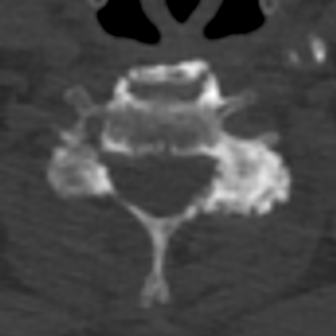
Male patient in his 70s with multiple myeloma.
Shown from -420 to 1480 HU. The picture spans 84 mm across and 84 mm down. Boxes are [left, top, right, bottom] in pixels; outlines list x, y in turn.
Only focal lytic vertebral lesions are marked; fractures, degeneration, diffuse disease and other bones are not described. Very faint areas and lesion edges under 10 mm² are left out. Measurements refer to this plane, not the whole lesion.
Spine CT, axial close-up, conventional image; unenhanced low-dose dual-energy scan.
Region: cervical spine.
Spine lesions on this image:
Focal lytic lesion, 15 x 5 mm, at [137, 124, 195, 143].
Total: one focal lytic lesion.